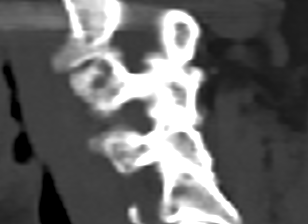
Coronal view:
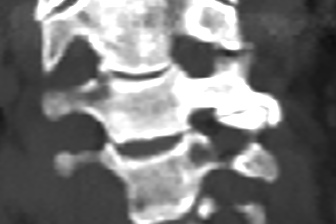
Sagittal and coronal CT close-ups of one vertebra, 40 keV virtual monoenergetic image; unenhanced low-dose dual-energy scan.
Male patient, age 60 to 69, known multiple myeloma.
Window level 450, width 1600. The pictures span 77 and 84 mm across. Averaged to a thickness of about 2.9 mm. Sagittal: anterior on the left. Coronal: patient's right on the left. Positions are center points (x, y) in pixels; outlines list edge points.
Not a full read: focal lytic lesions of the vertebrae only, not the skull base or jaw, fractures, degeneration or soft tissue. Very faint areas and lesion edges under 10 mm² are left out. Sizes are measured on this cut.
The pictures show the cervical spine.
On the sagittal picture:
| Finding | Size | Location |
|---|---|---|
| osteolytic lesion | 6 x 4 mm | outline (100, 64) (111, 67) (112, 73) (102, 87) (95, 87) (93, 77) |
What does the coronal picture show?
| Label | Size on this cut | Position |
|---|---|---|
| osteolytic lesion | 8 x 5 mm | outline (99, 76) (107, 77) (108, 94) (90, 102) (86, 94) (97, 87) |
| osteolytic lesion | 6 x 4 mm | center (196, 152) |
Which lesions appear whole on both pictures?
Sagittal center (102, 75) matches coronal center (97, 89).